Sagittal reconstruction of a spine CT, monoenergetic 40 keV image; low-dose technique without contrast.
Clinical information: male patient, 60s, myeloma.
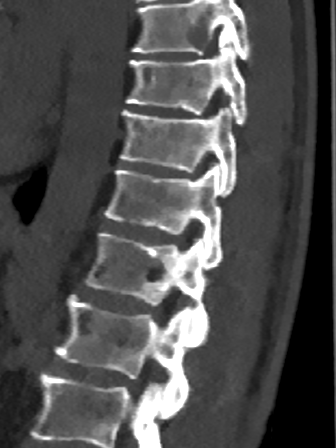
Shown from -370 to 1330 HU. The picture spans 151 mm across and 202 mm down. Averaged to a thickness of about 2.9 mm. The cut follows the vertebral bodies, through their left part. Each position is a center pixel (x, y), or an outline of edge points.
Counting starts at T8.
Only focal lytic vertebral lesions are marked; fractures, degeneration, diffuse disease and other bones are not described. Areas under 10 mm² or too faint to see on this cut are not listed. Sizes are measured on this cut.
Vertebrae in view: T8 to L2.
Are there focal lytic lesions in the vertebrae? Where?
1.4 x 0.9 cm focal lytic lesion, at center (197, 33). Focal lytic lesion, 0.6 x 0.2 cm, at center (147, 74). Focal lytic lesion, 0.6 x 0.4 cm, at center (99, 271). 0.9 x 0.6 cm focal lytic lesion, at center (155, 273). Focal lytic lesion, 0.6 x 0.4 cm, at center (83, 329).
In all, five focal lytic lesions on this image. The largest measures 1.4 x 0.9 cm.